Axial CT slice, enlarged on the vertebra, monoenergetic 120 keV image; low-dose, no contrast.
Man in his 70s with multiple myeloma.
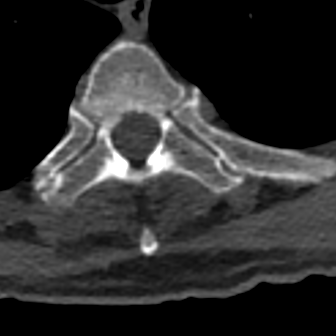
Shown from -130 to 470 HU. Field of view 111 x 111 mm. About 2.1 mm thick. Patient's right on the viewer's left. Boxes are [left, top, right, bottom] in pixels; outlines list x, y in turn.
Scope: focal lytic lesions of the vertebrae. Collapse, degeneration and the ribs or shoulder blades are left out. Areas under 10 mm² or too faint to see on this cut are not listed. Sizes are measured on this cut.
The slice lies in the thoracic spine.
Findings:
Osteolytic lesion, 9 x 4 mm, at [94, 72, 107, 96].
Summary: one osteolytic lesion.